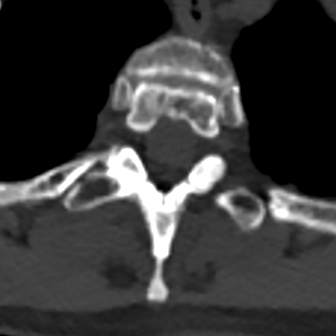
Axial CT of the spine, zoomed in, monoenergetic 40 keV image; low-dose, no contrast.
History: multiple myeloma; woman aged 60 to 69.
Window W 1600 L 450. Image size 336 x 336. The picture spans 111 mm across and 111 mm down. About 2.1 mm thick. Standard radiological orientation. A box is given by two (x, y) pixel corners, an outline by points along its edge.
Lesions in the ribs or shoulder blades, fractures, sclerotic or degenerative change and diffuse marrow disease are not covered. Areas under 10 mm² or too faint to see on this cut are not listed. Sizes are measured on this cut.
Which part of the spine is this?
Region: thoracic spine.
The slice cuts parts of T1, T2 and T3.
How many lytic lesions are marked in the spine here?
Two lytic lesions.
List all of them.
Lytic lesion, 11 x 5 mm, outline (206, 51) (211, 60) (220, 64) (226, 73) (225, 77) (220, 77) (204, 67) (202, 60).
Lytic lesion, 6 x 3 mm, at (174, 99)-(191, 108).